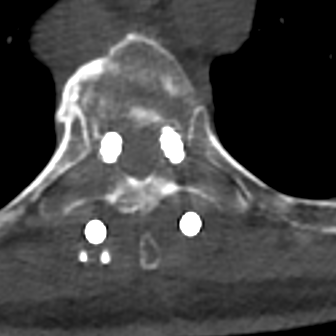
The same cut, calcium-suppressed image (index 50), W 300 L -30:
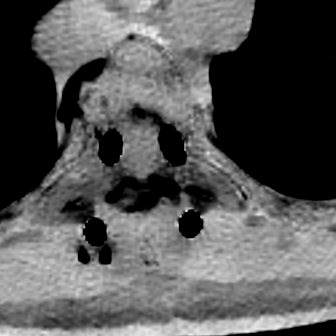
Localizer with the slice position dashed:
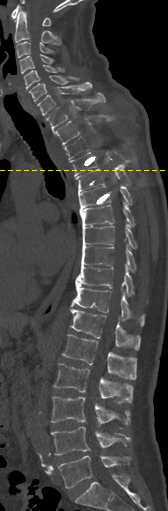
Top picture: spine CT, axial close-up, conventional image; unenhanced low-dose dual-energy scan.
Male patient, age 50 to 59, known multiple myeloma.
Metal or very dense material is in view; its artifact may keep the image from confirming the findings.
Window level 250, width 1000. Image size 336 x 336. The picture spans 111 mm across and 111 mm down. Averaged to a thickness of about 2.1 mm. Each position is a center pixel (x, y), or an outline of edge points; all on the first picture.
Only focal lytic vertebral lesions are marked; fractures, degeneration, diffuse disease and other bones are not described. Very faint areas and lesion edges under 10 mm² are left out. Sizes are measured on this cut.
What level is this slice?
Levels in the slice: T4 and T5.
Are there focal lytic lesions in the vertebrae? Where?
No focal lytic lesion is marked on this image.